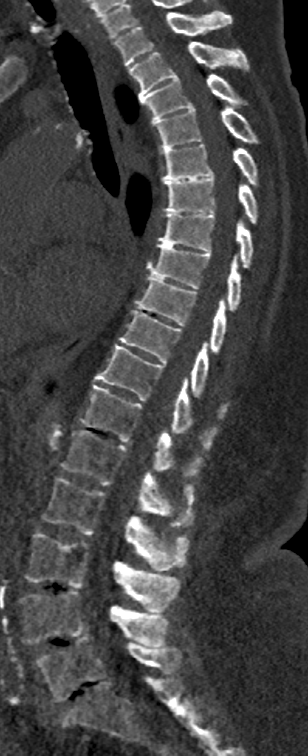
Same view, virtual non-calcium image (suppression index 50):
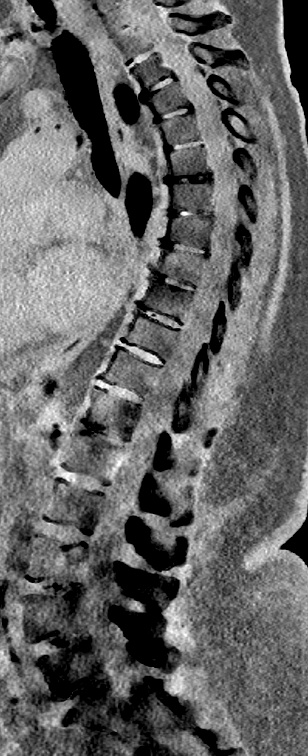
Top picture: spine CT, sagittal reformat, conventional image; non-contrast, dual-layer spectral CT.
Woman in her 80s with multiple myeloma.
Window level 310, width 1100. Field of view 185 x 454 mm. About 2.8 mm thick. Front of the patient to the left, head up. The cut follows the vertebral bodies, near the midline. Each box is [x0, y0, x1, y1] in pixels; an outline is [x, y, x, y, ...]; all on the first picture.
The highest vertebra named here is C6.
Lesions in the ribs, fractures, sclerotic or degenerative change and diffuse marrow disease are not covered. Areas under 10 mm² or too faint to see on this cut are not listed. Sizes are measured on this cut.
Levels shown: C6 to L5.
Vertebrae:
C6: [89, 0, 125, 16]
C7: [100, 0, 207, 37]
T1: [114, 10, 232, 64]
T2: [129, 42, 247, 97]
T3: [140, 74, 244, 121]
T4: [153, 108, 257, 149]
T5: [164, 144, 258, 183]
T6: [163, 178, 257, 223]
T7: [159, 213, 252, 267]
T8: [148, 244, 240, 310]
T9: [136, 277, 226, 352]
T10: [120, 311, 227, 417]
T11: [95, 346, 216, 448]
T12: [80, 385, 201, 475]
L1: [61, 431, 193, 525]
L2: [42, 478, 188, 569]
L3: [25, 533, 179, 612]
L4: [19, 591, 167, 647]
L5: [36, 636, 179, 700]
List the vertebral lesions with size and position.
Focal osteolytic lesion, 8 x 5 mm, at [233, 117, 243, 128]. 8 x 5 mm focal osteolytic lesion, at [72, 549, 82, 560].
Total: two focal osteolytic lesions.